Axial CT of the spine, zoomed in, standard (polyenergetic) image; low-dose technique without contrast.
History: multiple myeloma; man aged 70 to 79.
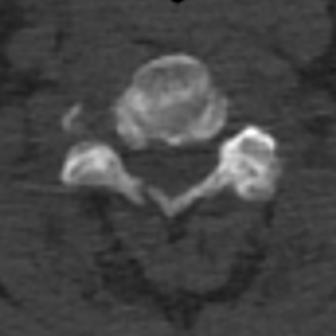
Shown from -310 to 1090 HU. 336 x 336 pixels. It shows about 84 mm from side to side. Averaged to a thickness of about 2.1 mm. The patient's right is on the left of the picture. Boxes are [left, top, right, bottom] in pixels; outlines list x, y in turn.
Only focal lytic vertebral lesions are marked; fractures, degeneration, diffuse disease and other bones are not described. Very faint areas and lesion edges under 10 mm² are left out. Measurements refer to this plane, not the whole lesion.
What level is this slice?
The slice cuts parts of C2 and C3.
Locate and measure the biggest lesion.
No focal lytic lesion is marked on this image.